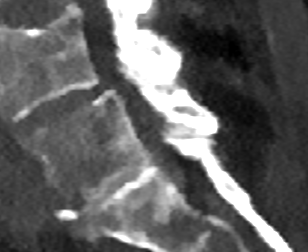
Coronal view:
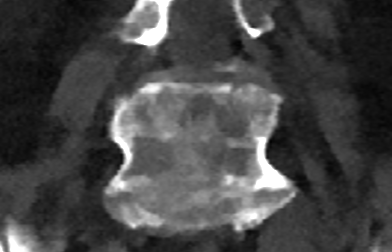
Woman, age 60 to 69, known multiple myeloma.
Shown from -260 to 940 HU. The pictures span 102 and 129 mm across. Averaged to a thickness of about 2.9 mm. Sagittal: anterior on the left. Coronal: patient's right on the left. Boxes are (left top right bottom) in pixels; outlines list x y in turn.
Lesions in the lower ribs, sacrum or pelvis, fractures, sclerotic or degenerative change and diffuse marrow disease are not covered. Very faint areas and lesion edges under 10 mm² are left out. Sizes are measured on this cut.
Spine CT, one level in sagittal and coronal reformats, 40 keV virtual monoenergetic image; non-contrast, dual-layer spectral CT.
Lumbar spine.
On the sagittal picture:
[{"label": "lytic lesion", "size": "13 x 6 mm", "location": "in 2 parts (size of the first), outline (55 36 65 44 59 51 43 54 38 49 30 50 27 46 29 42 38 38 52 42) and (62 18 78 34)"},
{"label": "lytic lesion", "size": "7 x 5 mm", "location": "(93 123 110 143)"}]
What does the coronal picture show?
[{"label": "lytic lesion", "size": "9 x 8 mm", "location": "outline (195 94 202 94 214 104 204 120 199 117 192 119 189 102)"},
{"label": "lytic lesion", "size": "12 x 7 mm", "location": "outline (219 110 225 110 234 121 241 123 244 130 241 136 228 136 225 131 218 129 215 114)"}]
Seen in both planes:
The lesion at (93 123 110 143) (sagittal) is the one at (215 110 244 137) (coronal): 6 mm front to back, 10 mm side to side, 9 mm tall.